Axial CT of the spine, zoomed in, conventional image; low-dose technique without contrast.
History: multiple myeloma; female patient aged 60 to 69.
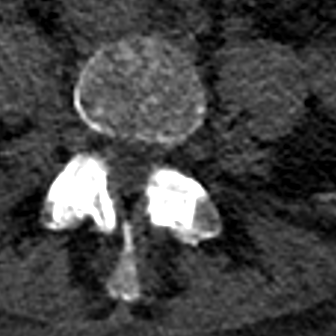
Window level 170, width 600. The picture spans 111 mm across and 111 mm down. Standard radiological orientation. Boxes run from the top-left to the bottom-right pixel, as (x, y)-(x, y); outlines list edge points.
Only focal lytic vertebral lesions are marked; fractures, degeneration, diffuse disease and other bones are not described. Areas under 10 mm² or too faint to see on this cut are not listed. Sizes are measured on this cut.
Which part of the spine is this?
Lumbar spine.
Levels in the slice: L4 and L5.
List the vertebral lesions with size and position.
- Osteolytic lesion, 7 x 6 mm, at (118, 115)-(137, 133).